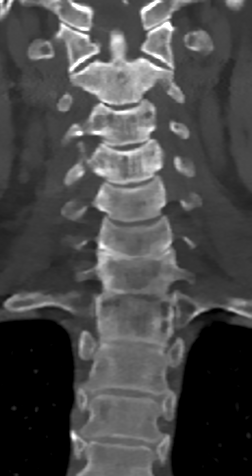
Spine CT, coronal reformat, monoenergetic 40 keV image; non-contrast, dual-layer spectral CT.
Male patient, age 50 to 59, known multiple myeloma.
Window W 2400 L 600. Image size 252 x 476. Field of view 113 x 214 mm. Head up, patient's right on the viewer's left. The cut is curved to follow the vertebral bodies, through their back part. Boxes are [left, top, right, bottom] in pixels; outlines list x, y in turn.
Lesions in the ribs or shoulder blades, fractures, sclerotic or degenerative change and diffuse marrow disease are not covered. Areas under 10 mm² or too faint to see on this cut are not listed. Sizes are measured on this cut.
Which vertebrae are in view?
The image shows C1 to T4.
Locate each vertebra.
C1: [28, 23, 210, 70]
C2: [57, 39, 184, 110]
C3: [66, 100, 188, 143]
C4: [63, 138, 195, 183]
C5: [61, 177, 201, 221]
C6: [69, 216, 194, 257]
C7: [76, 250, 187, 294]
T1: [96, 291, 173, 345]
T2: [85, 343, 167, 394]
T3: [83, 395, 160, 442]
T4: [78, 442, 153, 475]
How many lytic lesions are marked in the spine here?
Two lytic lesions.
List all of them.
7 x 3 mm lytic lesion, at [161, 302, 168, 316].
4 x 3 mm lytic lesion, at [100, 406, 108, 412].